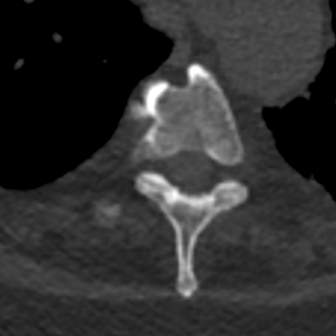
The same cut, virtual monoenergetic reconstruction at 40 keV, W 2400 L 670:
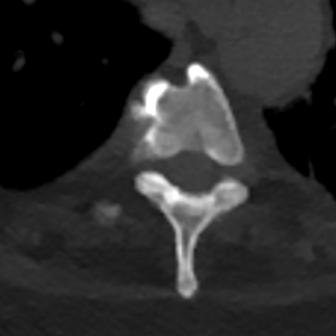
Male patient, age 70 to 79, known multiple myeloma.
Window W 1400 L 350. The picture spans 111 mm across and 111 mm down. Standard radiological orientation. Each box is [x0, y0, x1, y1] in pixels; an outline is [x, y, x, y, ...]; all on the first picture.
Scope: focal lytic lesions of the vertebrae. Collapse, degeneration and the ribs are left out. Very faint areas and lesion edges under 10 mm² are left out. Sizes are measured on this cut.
First image: transverse CT image centered on the spine, conventional reconstruction; low-dose technique without contrast.
Region: thoracic spine.
The vertebra's cross-section is at [137, 65, 246, 297].
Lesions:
No lytic lesion is recorded on this cut.